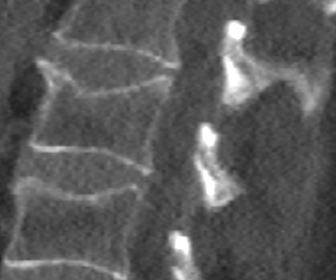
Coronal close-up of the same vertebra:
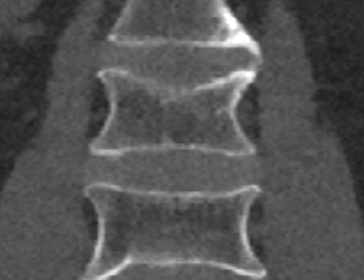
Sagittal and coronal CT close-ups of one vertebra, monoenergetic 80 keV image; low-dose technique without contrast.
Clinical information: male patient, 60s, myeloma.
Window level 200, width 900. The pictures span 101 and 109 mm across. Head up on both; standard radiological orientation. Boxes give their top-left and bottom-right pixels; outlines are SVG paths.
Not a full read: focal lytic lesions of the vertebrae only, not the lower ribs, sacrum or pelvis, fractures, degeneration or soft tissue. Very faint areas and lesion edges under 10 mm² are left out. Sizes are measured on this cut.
Lumbar spine.
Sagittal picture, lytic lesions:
17 x 8 mm focal lytic lesion, at x1=62 y1=114 x2=113 y2=145.
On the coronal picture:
11 x 9 mm focal lytic lesion, outline M175 113L190 114L194 119V129L203 132V135L187 136L183 142L174 141L170 136L171 132L166 129L171 125L181 124V118L174 116Z. Focal lytic lesion, 12 x 7 mm, at x1=106 y1=215 x2=130 y2=252. Focal lytic lesion, 18 x 7 mm, at x1=176 y1=203 x2=234 y2=226.
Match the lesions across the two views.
The lesion at x1=62 y1=114 x2=113 y2=145 (sagittal) is the one at x1=166 y1=113 x2=203 y2=142 (coronal): 15 mm front to back, 11 mm side to side, 9 mm tall.